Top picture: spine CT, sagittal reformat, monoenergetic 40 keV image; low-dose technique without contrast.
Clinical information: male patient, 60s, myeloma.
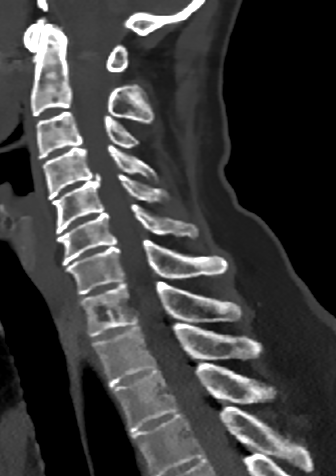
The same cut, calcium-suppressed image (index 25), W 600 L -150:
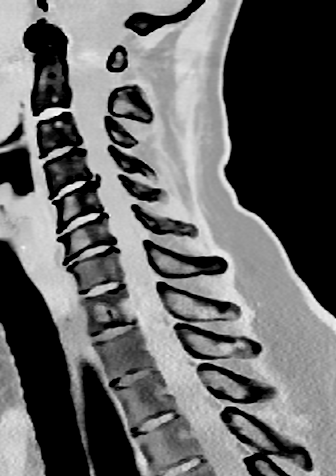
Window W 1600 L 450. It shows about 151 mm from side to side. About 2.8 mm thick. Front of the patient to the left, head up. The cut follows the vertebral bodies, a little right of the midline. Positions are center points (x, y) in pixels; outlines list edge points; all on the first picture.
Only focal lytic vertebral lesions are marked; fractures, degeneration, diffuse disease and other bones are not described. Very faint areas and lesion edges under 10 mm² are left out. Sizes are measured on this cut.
Vertebrae in view: C1 to T5.
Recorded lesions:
7 by 3 mm focal lytic lesion, at center (42, 78). 7 by 4 mm focal lytic lesion, at center (69, 208). 8 by 6 mm focal lytic lesion, at center (79, 240). 8 by 6 mm focal lytic lesion, at center (100, 313).
In all, four focal lytic lesions on this image.